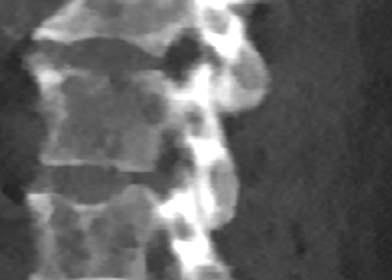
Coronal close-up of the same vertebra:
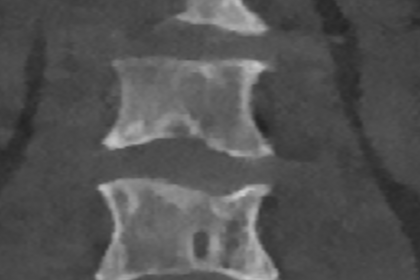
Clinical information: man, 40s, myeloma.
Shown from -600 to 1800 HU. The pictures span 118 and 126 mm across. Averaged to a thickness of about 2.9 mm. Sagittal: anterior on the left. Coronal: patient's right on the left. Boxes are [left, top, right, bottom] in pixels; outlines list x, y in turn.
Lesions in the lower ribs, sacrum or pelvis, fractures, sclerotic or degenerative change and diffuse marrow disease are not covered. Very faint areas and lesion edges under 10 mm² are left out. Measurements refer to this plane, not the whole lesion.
Two enlarged CT reformats of a vertebra, sagittal then coronal, virtual monoenergetic reconstruction at 40 keV; non-contrast, dual-layer spectral CT.
Lumbar spine.
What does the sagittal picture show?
| Label | Size on this cut | Position |
|---|---|---|
| focal osteolytic lesion | 0.5 x 0.4 cm | [107, 4, 119, 17] |
| focal osteolytic lesion | 3.1 x 2.5 cm | outline [111, 74, 136, 85, 142, 102, 156, 104, 162, 111, 155, 123, 143, 120, 140, 111, 104, 115, 101, 120, 108, 131, 106, 145, 114, 138, 122, 145, 121, 152, 113, 159, 104, 149, 96, 148, 90, 153, 84, 150, 93, 139, 77, 136, 71, 130, 73, 121, 68, 118, 67, 97, 61, 90, 64, 81, 75, 76, 81, 82, 93, 82, 87, 90, 91, 96, 107, 96, 112, 92] |
| focal osteolytic lesion | 2.2 x 0.9 cm | in 2 parts (size of the first), outline [59, 206, 73, 212, 70, 226, 82, 233, 83, 240, 80, 246, 89, 253, 87, 259, 82, 259, 77, 264, 73, 277, 69, 277, 61, 270, 61, 261, 66, 254, 58, 248, 58, 237, 64, 233, 64, 229, 52, 222, 54, 210] and outline [111, 210, 127, 216, 126, 221, 134, 227, 132, 234, 136, 243, 133, 247, 122, 248, 120, 253, 112, 258, 110, 239, 116, 232, 116, 227, 103, 225, 99, 229, 91, 228, 95, 218, 100, 218] |
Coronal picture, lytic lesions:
| Label | Size on this cut | Position |
|---|---|---|
| focal osteolytic lesion | partly shown | [151, 0, 186, 17] |
| focal osteolytic lesion | 2.1 x 1.6 cm | [184, 68, 240, 131] |
| focal osteolytic lesion | 0.8 x 0.5 cm | [193, 230, 209, 257] |
| focal osteolytic lesion | 1.8 x 0.5 cm | outline [240, 210, 244, 211, 244, 223, 237, 234, 238, 246, 228, 256, 228, 266, 224, 267, 221, 262, 226, 254, 226, 222, 239, 220, 237, 211] |
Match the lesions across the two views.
The lesion at [61, 74, 162, 159] (sagittal) is the one at [184, 68, 240, 131] (coronal): 30 mm front to back, 17 mm side to side, 26 mm tall.